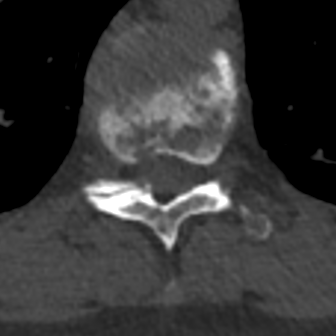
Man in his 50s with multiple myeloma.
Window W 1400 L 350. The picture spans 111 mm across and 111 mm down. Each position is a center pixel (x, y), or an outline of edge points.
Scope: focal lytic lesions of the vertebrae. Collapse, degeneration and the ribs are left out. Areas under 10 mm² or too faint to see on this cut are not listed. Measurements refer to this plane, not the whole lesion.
Spine CT, axial close-up, conventional image; unenhanced low-dose dual-energy scan.
Region: thoracic spine.
The slice cuts parts of T11 and T12.
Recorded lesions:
Osteolytic lesion, 13 x 7 mm, at center (137, 137). 12 x 7 mm osteolytic lesion, at center (183, 137).
In all, two osteolytic lesions on this image. The largest measures 13 x 7 mm.